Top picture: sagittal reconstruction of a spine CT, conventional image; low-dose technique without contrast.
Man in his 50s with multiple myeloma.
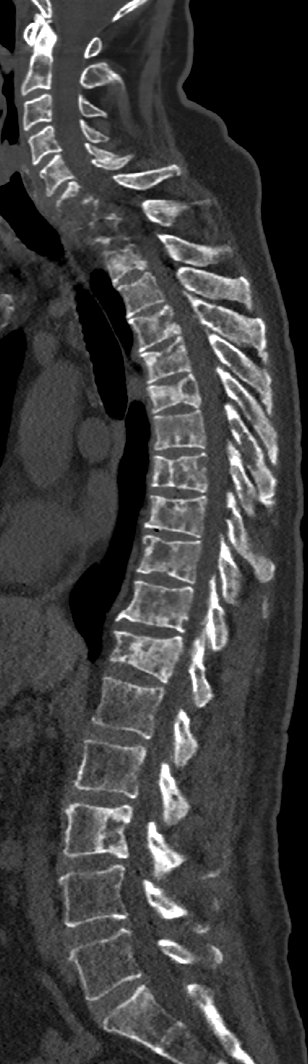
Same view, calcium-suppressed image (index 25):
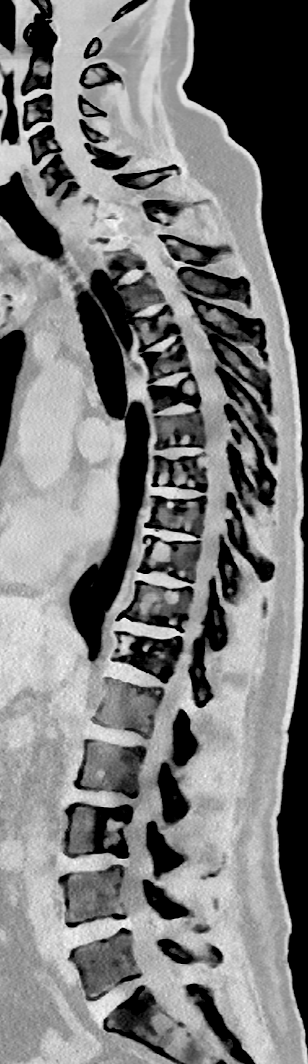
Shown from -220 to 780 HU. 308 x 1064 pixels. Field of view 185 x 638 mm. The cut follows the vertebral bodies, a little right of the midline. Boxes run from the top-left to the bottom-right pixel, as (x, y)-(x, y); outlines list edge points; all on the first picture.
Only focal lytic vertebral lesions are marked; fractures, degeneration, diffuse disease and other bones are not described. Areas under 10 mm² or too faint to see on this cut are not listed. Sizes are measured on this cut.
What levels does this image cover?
The image shows C1 to L5.
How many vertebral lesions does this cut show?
24 focal lytic lesions.
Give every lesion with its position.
- 1.1 x 0.7 cm focal lytic lesion, at (34, 61)-(47, 75); about 80 HU inside.
- 0.6 x 0.4 cm focal lytic lesion, at (27, 113)-(34, 121).
- 0.5 x 0.3 cm focal lytic lesion, at (49, 143)-(55, 148).
- 3.8 x 2.0 cm focal lytic lesion, in 2 parts (size of the first), outline (80, 190) (86, 191) (86, 195) (80, 201) (83, 205) (93, 206) (96, 210) (99, 204) (107, 204) (110, 212) (103, 218) (109, 222) (106, 225) (112, 228) (114, 236) (105, 236) (98, 232) (98, 230) (106, 226) (97, 225) (99, 218) (94, 211) (91, 213) (92, 217) (87, 225) (83, 225) (80, 221) (63, 214) (60, 207) (63, 200) (75, 196) and (112, 238)-(123, 246); about 30 HU inside.
- 1.1 x 0.5 cm focal lytic lesion, at (143, 280)-(159, 288).
- 1.2 x 0.8 cm focal lytic lesion, at (140, 324)-(155, 343); about 90 HU inside.
- 1.0 x 0.6 cm focal lytic lesion, at (159, 315)-(168, 329); about 90 HU inside.
- 1.9 x 1.4 cm focal lytic lesion, outline (176, 344) (179, 344) (178, 347) (167, 358) (175, 363) (180, 364) (177, 367) (177, 370) (163, 371) (161, 369) (161, 364) (157, 361) (157, 358) (160, 357) (162, 353) (171, 351) (174, 345); about 150 HU inside.
- 0.8 x 0.7 cm focal lytic lesion, at (183, 381)-(194, 393); about 70 HU inside.
- 0.6 x 0.4 cm focal lytic lesion, at (180, 436)-(188, 443).
- 1.8 x 0.9 cm focal lytic lesion, in 2 parts (size of the first), (174, 463)-(193, 485) and (159, 466)-(168, 484); about 100 HU inside.
- 0.8 x 0.6 cm focal lytic lesion, at (198, 457)-(208, 466).
- 1.5 x 0.6 cm focal lytic lesion, in 3 parts (size of the first), (159, 509)-(176, 527), (188, 502)-(197, 506) and (185, 523)-(190, 530); about 80 HU inside.
- 0.5 x 0.3 cm focal lytic lesion, at (167, 502)-(173, 507).
- 1.5 x 1.1 cm focal lytic lesion, at (151, 541)-(169, 564); about 60 HU inside.
- 0.4 x 0.3 cm focal lytic lesion, at (178, 571)-(183, 576).
- 1.6 x 0.8 cm focal lytic lesion, in 3 parts (size of the first), (140, 591)-(159, 613), (162, 591)-(178, 603) and (154, 605)-(159, 613); about 80 HU inside.
- 0.5 x 0.3 cm focal lytic lesion, at (169, 620)-(176, 625).
- 0.5 x 0.4 cm focal lytic lesion, at (182, 621)-(188, 628).
- 1.2 x 0.7 cm focal lytic lesion, at (120, 636)-(132, 654); about 90 HU inside.
- 0.4 x 0.3 cm focal lytic lesion, at (154, 666)-(159, 672).
- 0.7 x 0.5 cm focal lytic lesion, at (96, 770)-(104, 779).
- 0.5 x 0.3 cm focal lytic lesion, at (97, 748)-(104, 752).
- 1.8 x 1.0 cm focal lytic lesion, at (104, 819)-(122, 847); about 70 HU inside.